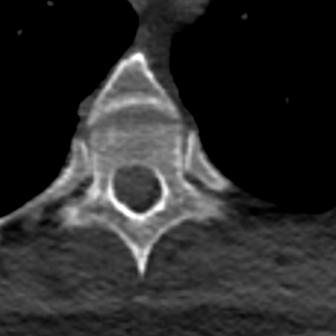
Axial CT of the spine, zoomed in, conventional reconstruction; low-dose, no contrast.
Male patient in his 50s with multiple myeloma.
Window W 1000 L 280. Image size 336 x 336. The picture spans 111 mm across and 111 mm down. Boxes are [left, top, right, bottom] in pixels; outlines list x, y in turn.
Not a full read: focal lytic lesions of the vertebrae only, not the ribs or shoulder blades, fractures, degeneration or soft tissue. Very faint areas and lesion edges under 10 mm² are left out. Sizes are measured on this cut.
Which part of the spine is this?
Thoracic spine.
The slice cuts parts of T3 and T4.
The vertebra's cross-section is at [58, 127, 223, 273].
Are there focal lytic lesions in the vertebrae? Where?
No focal lytic lesion is marked on this image.